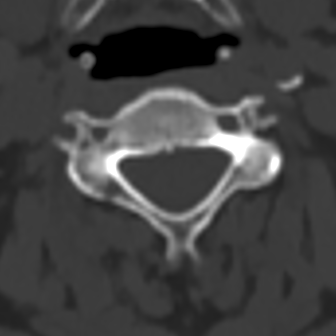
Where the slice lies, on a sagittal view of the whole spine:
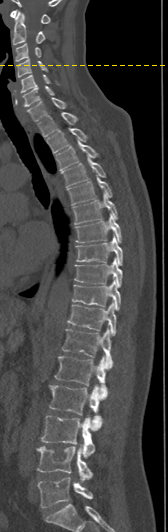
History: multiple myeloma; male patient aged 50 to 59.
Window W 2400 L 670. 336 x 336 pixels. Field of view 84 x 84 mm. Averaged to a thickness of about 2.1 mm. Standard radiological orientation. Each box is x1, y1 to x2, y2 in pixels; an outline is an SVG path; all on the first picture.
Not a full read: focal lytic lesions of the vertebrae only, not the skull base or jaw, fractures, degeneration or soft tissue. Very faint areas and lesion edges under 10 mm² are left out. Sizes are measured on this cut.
Top picture: axial CT of the spine, zoomed in, monoenergetic 40 keV image; low-dose technique without contrast.
Level: C4.
Recorded lesions:
No focal lytic lesion is marked on this image.